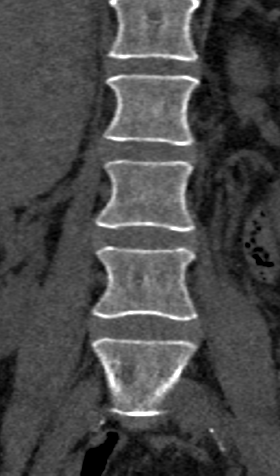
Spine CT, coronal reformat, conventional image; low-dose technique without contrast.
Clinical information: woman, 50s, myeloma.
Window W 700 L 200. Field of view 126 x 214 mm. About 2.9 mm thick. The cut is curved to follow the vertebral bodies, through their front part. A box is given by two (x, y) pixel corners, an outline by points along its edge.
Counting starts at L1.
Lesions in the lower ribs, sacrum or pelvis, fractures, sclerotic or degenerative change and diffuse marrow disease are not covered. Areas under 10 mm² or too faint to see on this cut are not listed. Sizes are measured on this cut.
The image shows L1 to L5.
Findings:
[{"label": "focal osteolytic lesion", "size": "16 x 6 mm", "location": "outline (153, 9) (159, 9) (161, 14) (158, 22) (160, 25) (156, 34) (158, 40) (152, 43) (150, 41) (150, 23) (148, 21) (147, 11)", "density": "about 80 HU inside"},
{"label": "focal osteolytic lesion", "size": "7 x 5 mm", "location": "(133, 272)-(143, 285)"},
{"label": "focal osteolytic lesion", "size": "10 x 7 mm", "location": "(120, 365)-(134, 384)", "density": "about 60 HU inside"}]